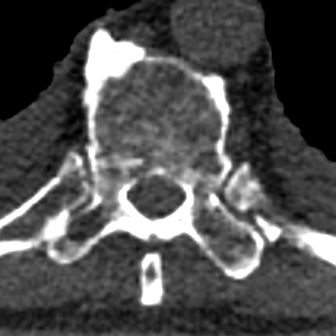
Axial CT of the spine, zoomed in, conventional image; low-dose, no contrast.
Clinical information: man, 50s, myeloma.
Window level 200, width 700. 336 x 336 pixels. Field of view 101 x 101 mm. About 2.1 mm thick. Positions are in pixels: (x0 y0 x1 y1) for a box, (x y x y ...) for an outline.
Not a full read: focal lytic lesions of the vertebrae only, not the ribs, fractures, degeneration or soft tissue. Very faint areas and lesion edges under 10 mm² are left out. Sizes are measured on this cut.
Region: thoracic spine.
Vertebra: (47 32 262 278).
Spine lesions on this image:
36 x 24 mm focal osteolytic lesion, seen as 3 separate areas, of which the first was measured, outline (134 64 169 64 192 81 182 100 174 102 172 113 155 120 143 118 137 132 123 134 125 143 147 140 151 145 151 165 142 177 130 175 130 170 142 163 140 158 126 158 116 151 102 154 99 141 107 132 98 115 105 89 109 83 125 79), (174 115 220 174) and (105 168 119 180).
In all, one focal osteolytic lesion on this image.